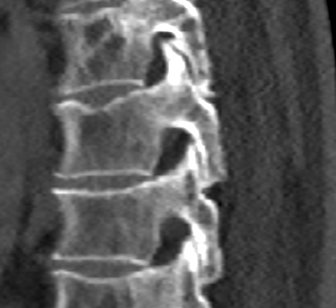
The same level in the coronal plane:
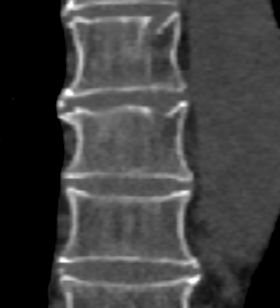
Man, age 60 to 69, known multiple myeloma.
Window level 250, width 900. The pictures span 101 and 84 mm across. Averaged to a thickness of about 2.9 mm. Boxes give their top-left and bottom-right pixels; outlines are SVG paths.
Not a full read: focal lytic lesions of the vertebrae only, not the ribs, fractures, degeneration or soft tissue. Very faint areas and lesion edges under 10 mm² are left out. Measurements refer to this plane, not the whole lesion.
Spine CT, one level in sagittal and coronal reformats, conventional reconstruction; non-contrast, dual-layer spectral CT.
The pictures show the thoracic spine.
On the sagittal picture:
1.6 x 1.1 cm osteolytic lesion, outline M98 20L108 21L109 28L97 38V44L102 45L112 36L121 37L122 44L113 56L102 55L100 60L103 67L99 72H94L88 66V61L96 50L88 43L84 31Z. 1.2 x 0.9 cm osteolytic lesion, at x1=79 y1=112 x2=109 y2=145. 0.8 x 0.6 cm osteolytic lesion, at x1=81 y1=198 x2=103 y2=222. Osteolytic lesion, partly shown, at x1=92 y1=292 x2=116 y2=307.
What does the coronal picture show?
0.7 x 0.3 cm osteolytic lesion, at x1=86 y1=33 x2=98 y2=57. Osteolytic lesion, 1.6 x 0.8 cm, at x1=145 y1=27 x2=173 y2=77. 1.2 x 0.7 cm osteolytic lesion, at x1=152 y1=112 x2=176 y2=147.
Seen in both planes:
The lesion at x1=84 y1=20 x2=122 y2=72 (sagittal) is the one at x1=145 y1=27 x2=173 y2=77 (coronal): 12 mm front to back, 8 mm side to side, 16 mm tall.
Sagittal x1=79 y1=112 x2=109 y2=145 matches coronal x1=152 y1=112 x2=176 y2=147; AP 9 mm, transverse 7 mm, craniocaudal 11 mm.